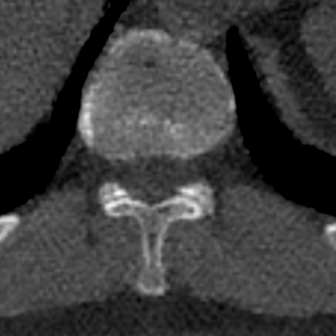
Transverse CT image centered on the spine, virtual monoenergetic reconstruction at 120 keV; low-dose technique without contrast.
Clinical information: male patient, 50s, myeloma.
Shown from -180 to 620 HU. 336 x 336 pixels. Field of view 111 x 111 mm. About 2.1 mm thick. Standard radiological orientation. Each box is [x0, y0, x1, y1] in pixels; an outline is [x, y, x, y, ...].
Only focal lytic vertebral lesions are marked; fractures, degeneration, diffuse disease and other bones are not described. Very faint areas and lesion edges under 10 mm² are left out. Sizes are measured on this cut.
Region: thoracic spine.
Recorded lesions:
No lytic lesion was outlined on this cut.